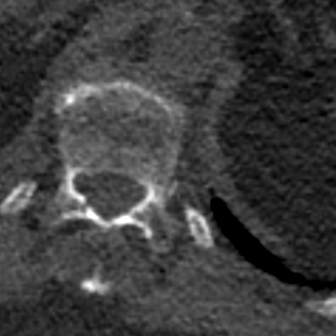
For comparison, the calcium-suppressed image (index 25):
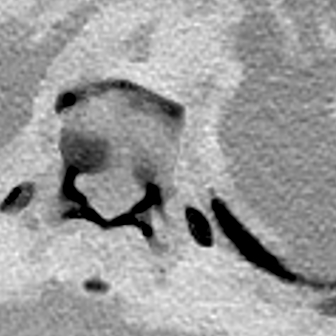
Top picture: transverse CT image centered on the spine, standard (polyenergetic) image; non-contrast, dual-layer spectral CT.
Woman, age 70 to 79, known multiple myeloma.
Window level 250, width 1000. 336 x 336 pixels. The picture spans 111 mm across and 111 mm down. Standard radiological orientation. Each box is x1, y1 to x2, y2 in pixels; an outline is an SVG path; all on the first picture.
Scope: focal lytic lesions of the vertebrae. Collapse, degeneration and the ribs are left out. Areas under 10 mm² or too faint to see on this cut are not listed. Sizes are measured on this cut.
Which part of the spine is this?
Thoracic spine.
The vertebra's cross-section is at x1=44 y1=80 x2=182 y2=252.
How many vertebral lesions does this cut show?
No lytic lesion is recorded on this cut.